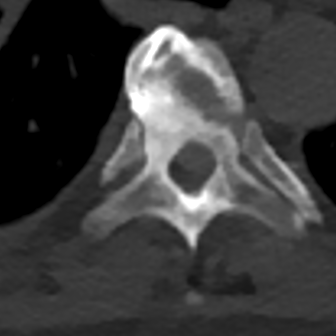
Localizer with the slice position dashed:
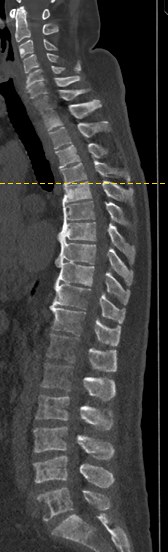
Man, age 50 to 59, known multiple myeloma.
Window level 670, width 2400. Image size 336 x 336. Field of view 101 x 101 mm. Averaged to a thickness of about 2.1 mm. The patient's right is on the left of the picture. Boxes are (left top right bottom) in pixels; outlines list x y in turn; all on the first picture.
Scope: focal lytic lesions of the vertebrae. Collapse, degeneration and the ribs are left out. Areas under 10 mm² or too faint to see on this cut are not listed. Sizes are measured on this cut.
Top picture: axial CT of the spine, zoomed in, virtual monoenergetic reconstruction at 40 keV; unenhanced low-dose dual-energy scan.
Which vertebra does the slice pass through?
The slice cuts parts of T4 and T5.
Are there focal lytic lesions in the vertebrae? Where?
No lytic lesion is recorded on this cut.